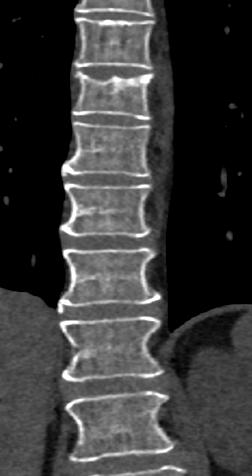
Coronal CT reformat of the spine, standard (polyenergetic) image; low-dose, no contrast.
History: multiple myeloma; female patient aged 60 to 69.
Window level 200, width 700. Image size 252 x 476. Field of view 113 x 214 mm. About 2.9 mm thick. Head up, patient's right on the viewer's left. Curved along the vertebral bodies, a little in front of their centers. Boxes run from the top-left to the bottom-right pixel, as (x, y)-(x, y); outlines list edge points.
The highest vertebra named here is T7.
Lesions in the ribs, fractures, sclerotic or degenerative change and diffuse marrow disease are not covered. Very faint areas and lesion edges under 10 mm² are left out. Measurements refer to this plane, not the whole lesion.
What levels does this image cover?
The image shows T7 to L3.
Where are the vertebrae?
T7: (76, 0)-(153, 15)
T8: (76, 19)-(153, 68)
T9: (73, 73)-(152, 118)
T10: (63, 123)-(148, 176)
T11: (60, 184)-(150, 235)
T12: (58, 249)-(159, 311)
L1: (60, 317)-(163, 380)
L2: (65, 391)-(172, 461)
L3: (94, 467)-(184, 475)
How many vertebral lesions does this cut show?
Two focal osteolytic lesions.
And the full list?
- Focal osteolytic lesion, 5 by 3 mm, at (99, 32)-(105, 42).
- Focal osteolytic lesion, 10 by 6 mm, at (67, 325)-(85, 341).